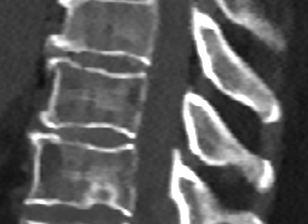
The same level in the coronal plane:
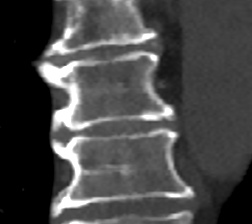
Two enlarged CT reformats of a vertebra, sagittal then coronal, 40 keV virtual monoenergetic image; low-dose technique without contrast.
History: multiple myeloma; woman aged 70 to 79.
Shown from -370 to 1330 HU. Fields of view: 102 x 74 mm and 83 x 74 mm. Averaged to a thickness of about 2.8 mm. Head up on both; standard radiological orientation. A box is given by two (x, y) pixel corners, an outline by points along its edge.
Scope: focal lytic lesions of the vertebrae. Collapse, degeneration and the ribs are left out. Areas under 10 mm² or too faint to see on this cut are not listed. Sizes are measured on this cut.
Thoracic spine.
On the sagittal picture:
- 0.7 x 0.5 cm osteolytic lesion, at (57, 101)-(73, 118).
- 1.0 x 0.6 cm osteolytic lesion, at (59, 64)-(81, 88).
- 0.7 x 0.3 cm osteolytic lesion, at (127, 85)-(137, 105).
- 1.3 x 0.7 cm osteolytic lesion, at (40, 143)-(61, 180).
- 0.6 x 0.3 cm osteolytic lesion, at (122, 151)-(130, 167).
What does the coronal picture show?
1.8 x 0.8 cm osteolytic lesion, outline (127, 62) (127, 87) (118, 81) (116, 75) (113, 75) (111, 80) (106, 76) (100, 76) (90, 86) (92, 81) (83, 80) (78, 74) (80, 66) (95, 66) (107, 70) (112, 67) (116, 68) (118, 63) (125, 65).
1.0 x 0.7 cm osteolytic lesion, at (123, 90)-(150, 110).
0.6 x 0.4 cm osteolytic lesion, at (79, 154)-(94, 167).
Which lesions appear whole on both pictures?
The lesion at (57, 101)-(73, 118) (sagittal) is the one at (123, 90)-(150, 110) (coronal): 5 mm front to back, 9 mm side to side, 7 mm tall.
The lesion at (59, 64)-(81, 88) (sagittal) is the one at (78, 62)-(128, 87) (coronal): 7 mm front to back, 17 mm side to side, 8 mm tall.